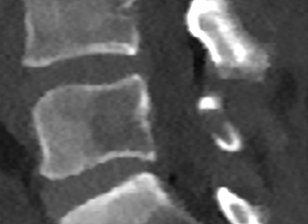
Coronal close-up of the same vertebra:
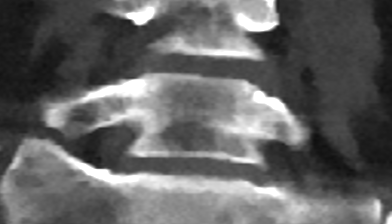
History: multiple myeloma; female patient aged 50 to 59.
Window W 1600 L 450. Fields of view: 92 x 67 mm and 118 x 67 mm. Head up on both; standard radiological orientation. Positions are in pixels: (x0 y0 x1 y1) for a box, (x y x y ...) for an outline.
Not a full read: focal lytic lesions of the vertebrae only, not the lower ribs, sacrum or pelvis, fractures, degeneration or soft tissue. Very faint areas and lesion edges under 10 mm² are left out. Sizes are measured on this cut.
Sagittal and coronal CT close-ups of one vertebra, 40 keV virtual monoenergetic image; low-dose, no contrast.
The pictures show the lumbar spine.
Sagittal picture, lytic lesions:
- 2.0 x 1.1 cm focal osteolytic lesion, at (90 112 150 151).
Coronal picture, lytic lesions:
1.7 x 0.9 cm focal osteolytic lesion, at (160 121 214 150).
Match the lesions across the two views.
Sagittal (90 112 150 151) matches coronal (160 121 214 150); AP 18 mm, transverse 16 mm, craniocaudal 12 mm.